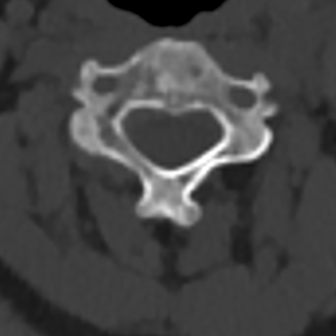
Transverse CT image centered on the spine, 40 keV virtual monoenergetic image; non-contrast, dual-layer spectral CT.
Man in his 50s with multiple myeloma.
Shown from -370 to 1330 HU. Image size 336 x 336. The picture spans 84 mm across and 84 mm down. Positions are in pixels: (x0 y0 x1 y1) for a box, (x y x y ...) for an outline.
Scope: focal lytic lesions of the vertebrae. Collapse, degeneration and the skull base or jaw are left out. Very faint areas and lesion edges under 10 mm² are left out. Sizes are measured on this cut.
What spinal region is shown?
Region: cervical spine.
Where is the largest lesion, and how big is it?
- 9 x 4 mm focal osteolytic lesion, in 2 parts (size of the first), (97 77 133 95) and (109 97 123 115).